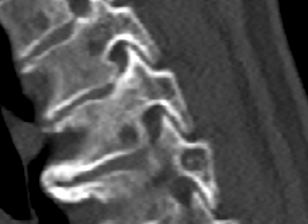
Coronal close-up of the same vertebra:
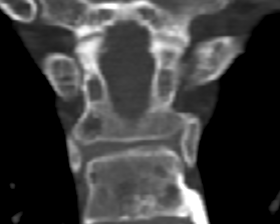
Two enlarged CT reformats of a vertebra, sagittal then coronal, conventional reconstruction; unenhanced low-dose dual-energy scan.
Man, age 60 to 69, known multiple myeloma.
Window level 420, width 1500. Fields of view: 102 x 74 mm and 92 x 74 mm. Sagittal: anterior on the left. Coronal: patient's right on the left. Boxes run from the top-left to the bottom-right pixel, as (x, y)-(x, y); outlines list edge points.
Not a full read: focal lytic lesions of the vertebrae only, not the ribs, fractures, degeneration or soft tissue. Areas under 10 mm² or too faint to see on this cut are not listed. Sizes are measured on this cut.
Region: thoracic spine.
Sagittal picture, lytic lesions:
- Focal lytic lesion, 7 mm, at (87, 40)-(105, 55).
- Focal lytic lesion, 6 mm, at (119, 125)-(136, 142).
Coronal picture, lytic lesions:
Focal lytic lesion, 7 mm, at (84, 115)-(101, 133).
Focal lytic lesion, 4 mm, at (167, 186)-(177, 197).
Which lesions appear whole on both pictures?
The lesion at (119, 125)-(136, 142) (sagittal) is the one at (84, 115)-(101, 133) (coronal): 6 mm front to back, 6 mm side to side, 6 mm tall.